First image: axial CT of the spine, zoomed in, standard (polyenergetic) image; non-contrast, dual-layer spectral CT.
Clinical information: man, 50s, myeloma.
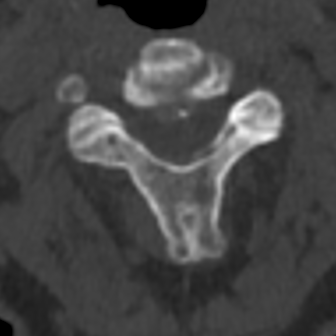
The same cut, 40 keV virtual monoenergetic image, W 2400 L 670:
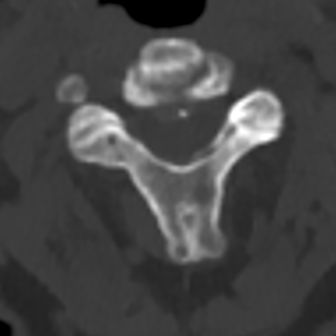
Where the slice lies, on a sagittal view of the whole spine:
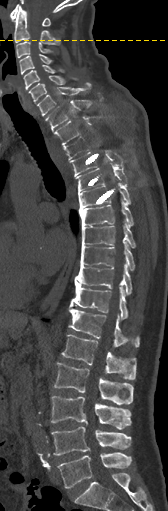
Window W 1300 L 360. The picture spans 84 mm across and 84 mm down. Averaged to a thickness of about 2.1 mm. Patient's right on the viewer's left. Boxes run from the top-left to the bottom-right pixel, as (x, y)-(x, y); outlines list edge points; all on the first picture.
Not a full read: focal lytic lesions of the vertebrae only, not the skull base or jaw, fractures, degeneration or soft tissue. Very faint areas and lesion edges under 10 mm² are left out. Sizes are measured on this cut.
The slice cuts parts of C2 and C3.
C2 lies at (56, 39)-(275, 263).
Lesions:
No lytic lesion is recorded on this cut.